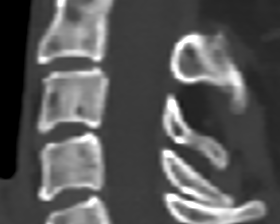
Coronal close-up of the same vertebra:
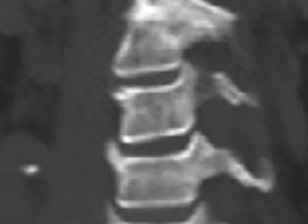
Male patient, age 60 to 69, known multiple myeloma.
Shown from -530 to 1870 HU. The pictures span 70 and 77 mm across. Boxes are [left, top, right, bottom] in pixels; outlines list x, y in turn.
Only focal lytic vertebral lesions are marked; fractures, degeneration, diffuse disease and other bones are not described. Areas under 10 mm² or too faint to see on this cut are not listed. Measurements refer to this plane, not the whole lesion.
Sagittal and coronal CT close-ups of one vertebra, 40 keV virtual monoenergetic image; low-dose, no contrast.
Region: cervical spine.
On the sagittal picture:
No lytic lesion is recorded on this cut.
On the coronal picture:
No lytic lesion is recorded on this cut.